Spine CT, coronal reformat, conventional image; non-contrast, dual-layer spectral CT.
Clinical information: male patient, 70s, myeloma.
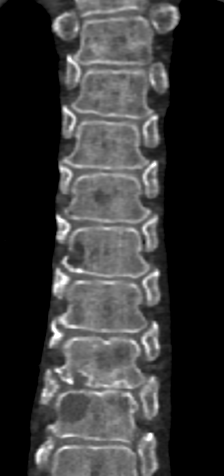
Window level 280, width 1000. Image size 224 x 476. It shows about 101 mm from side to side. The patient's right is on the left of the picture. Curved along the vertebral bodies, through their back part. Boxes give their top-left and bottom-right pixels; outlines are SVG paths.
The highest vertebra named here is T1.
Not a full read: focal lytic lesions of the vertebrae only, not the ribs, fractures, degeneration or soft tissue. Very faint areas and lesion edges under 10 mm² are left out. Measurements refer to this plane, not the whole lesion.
Vertebrae in view: T1 to T10.
Vertebrae:
T1: x1=74 y1=0 x2=146 y2=15
T2: x1=76 y1=17 x2=153 y2=65
T3: x1=71 y1=69 x2=151 y2=118
T4: x1=66 y1=120 x2=146 y2=168
T5: x1=65 y1=173 x2=148 y2=223
T6: x1=63 y1=226 x2=148 y2=278
T7: x1=58 y1=280 x2=146 y2=331
T8: x1=56 y1=337 x2=144 y2=386
T9: x1=50 y1=390 x2=138 y2=441
T10: x1=51 y1=445 x2=137 y2=475
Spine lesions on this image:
Focal osteolytic lesion, 7 by 5 mm, at x1=93 y1=190 x2=103 y2=204.
Focal osteolytic lesion, 11 by 6 mm, at x1=67 y1=242 x2=83 y2=266.
Focal osteolytic lesion, 16 by 12 mm, at x1=60 y1=394 x2=90 y2=421.